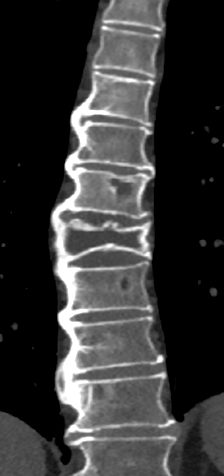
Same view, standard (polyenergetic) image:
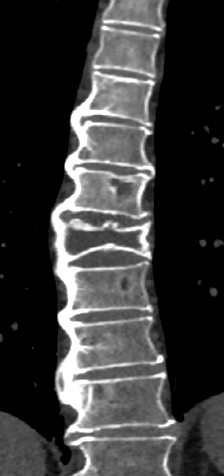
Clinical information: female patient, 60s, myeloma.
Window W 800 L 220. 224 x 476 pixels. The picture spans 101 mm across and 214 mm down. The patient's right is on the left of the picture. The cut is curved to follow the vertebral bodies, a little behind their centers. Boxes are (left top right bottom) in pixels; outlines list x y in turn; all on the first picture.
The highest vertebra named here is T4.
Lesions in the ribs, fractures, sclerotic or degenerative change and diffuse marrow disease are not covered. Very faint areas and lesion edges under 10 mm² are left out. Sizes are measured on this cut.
Top picture: coronal CT reformat of the spine, monoenergetic 80 keV image; unenhanced low-dose dual-energy scan.
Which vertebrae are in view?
The image shows T4 to L1.
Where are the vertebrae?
T4: (102 0 163 30); T5: (92 26 159 75); T6: (73 72 153 124); T7: (67 122 151 168); T8: (54 168 149 218); T9: (53 219 150 269); T10: (57 263 151 319); T11: (57 317 161 378); T12: (57 373 174 432); L1: (69 436 175 475)
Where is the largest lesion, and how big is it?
3.4 x 1.1 cm focal lytic lesion, at (65 229 140 253).
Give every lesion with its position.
- 1.1 x 0.7 cm focal lytic lesion, at (110 179 132 194).
- 3.4 x 1.1 cm focal lytic lesion, at (65 229 140 253).
- 0.6 x 0.4 cm focal lytic lesion, at (120 278 128 290).